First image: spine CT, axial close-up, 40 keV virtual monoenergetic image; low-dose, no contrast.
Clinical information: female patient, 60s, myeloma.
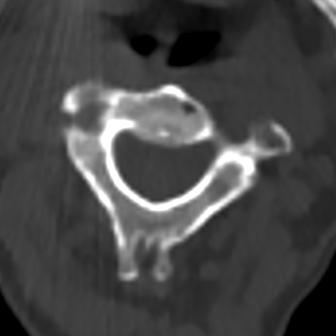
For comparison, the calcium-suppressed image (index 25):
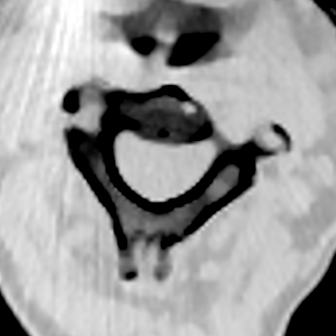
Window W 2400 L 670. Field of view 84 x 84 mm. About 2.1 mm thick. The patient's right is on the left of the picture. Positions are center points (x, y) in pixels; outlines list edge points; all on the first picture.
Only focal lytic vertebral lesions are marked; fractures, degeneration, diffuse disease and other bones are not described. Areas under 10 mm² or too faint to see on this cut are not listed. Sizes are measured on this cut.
The slice passes through C2.
Recorded lesions:
No focal lytic lesion is marked on this image.